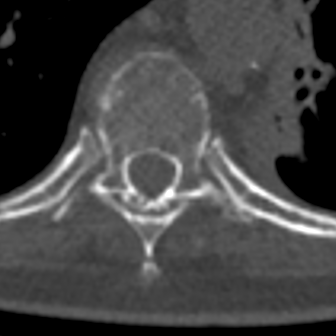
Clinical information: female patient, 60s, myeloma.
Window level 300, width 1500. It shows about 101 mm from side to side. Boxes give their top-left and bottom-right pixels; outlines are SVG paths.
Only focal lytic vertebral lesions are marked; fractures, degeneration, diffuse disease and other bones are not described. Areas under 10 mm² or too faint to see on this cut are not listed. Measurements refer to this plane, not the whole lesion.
Transverse CT image centered on the spine, conventional reconstruction; unenhanced low-dose dual-energy scan.
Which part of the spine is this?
The slice lies in the thoracic spine.
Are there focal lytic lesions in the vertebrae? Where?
- Focal osteolytic lesion, 7 x 4 mm, seen as 2 separate areas, of which the first was measured, x1=182 y1=122 x2=200 y2=141 and x1=160 y1=138 x2=177 y2=152.